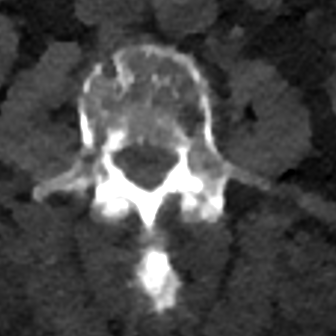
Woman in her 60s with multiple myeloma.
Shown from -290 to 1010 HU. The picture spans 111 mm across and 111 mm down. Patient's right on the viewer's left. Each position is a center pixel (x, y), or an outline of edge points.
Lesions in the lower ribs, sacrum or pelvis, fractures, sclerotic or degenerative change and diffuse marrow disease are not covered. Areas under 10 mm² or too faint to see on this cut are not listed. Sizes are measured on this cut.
Axial CT slice, enlarged on the vertebra, monoenergetic 40 keV image; non-contrast, dual-layer spectral CT.
Lumbar spine.
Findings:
7 mm focal lytic lesion, at center (108, 67). 34 mm focal lytic lesion, outline (138, 51) (144, 51) (148, 57) (168, 57) (186, 70) (195, 84) (198, 107) (204, 114) (201, 126) (195, 130) (197, 135) (190, 136) (185, 132) (173, 106) (156, 106) (152, 102) (155, 93) (163, 86) (168, 87) (176, 101) (180, 74) (175, 75) (174, 81) (168, 74) (153, 74) (151, 87) (141, 100) (124, 100) (134, 81) (128, 59).
Summary: two focal lytic lesions. Largest: 34 mm.